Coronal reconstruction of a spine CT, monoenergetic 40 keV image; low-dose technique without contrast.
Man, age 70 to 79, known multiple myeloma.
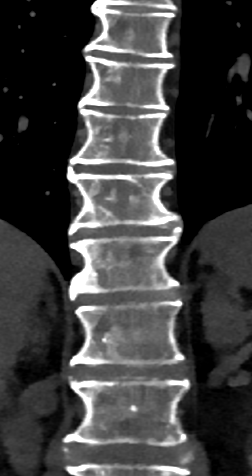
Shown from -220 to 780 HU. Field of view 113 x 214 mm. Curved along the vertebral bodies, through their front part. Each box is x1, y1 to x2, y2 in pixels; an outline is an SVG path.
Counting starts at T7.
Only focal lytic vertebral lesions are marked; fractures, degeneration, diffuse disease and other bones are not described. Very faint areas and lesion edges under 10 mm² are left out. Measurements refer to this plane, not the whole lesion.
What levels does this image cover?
The image shows T7 to L3.
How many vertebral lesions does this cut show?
Two lytic lesions.
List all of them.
- 10 by 8 mm lytic lesion, at x1=108 y1=19 x2=126 y2=41.
- 8 by 5 mm lytic lesion, at x1=126 y1=247 x2=143 y2=257.